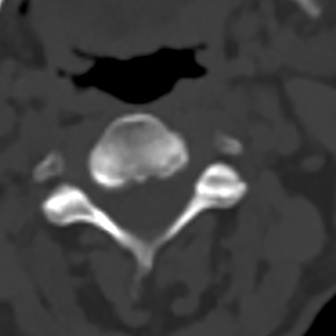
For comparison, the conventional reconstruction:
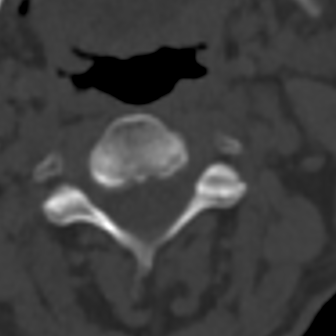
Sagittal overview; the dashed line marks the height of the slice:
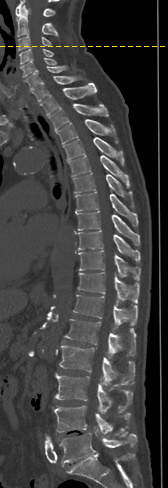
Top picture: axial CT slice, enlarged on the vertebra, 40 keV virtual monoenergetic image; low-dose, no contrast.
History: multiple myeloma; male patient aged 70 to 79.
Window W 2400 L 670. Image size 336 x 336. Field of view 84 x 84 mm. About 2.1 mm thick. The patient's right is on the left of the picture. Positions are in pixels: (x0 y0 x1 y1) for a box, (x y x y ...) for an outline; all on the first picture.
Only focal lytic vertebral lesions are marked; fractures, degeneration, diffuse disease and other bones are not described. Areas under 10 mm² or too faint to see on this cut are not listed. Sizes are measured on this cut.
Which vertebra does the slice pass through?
The slice passes through C3.
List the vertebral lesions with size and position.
No lytic lesion was outlined on this cut.